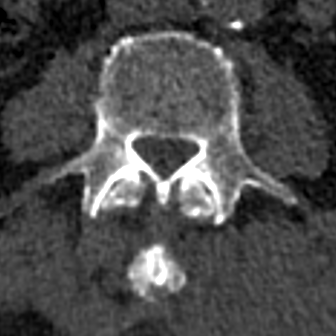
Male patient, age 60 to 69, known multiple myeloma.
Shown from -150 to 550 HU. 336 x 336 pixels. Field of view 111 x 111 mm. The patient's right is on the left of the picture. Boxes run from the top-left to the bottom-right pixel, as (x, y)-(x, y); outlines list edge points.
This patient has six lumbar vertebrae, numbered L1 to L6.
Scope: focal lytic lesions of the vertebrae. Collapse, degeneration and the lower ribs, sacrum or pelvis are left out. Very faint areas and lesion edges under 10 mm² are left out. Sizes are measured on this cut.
Axial CT slice, enlarged on the vertebra, standard (polyenergetic) image; low-dose, no contrast.
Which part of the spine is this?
Lumbar spine.
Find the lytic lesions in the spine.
No focal lytic lesion is marked on this image.